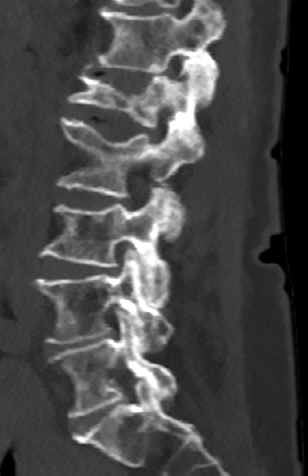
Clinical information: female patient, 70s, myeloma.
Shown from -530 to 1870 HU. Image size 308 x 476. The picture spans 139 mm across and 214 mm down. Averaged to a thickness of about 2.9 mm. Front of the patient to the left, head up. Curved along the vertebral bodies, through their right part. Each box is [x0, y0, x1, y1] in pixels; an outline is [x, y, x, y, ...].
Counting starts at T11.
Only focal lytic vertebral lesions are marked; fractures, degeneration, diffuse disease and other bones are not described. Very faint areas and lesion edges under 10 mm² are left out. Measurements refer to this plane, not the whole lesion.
Sagittal CT reformat of the spine, 40 keV virtual monoenergetic image; non-contrast, dual-layer spectral CT.
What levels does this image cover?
Vertebrae in view: T11 to L5.
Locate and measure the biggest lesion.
Osteolytic lesion, 24 x 17 mm, outline [89, 287, 104, 288, 106, 290, 106, 298, 102, 300, 101, 308, 93, 314, 93, 322, 89, 331, 84, 335, 80, 335, 77, 323, 78, 313, 68, 307, 68, 292, 76, 290, 78, 293, 77, 297, 82, 299].
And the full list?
- Osteolytic lesion, 18 x 11 mm, outline [144, 24, 149, 25, 149, 32, 153, 40, 158, 41, 164, 37, 169, 45, 164, 57, 159, 57, 159, 50, 157, 48, 151, 53, 144, 50, 144, 42, 142, 40, 142, 28].
- Osteolytic lesion, 8 x 3 mm, at [96, 145, 111, 152].
- Osteolytic lesion, 18 x 14 mm, outline [108, 213, 112, 213, 112, 222, 106, 227, 106, 235, 108, 238, 106, 240, 98, 240, 96, 244, 96, 241, 91, 235, 87, 238, 79, 236, 77, 227, 81, 216, 90, 216, 90, 226, 93, 228, 96, 224, 101, 223].
- Osteolytic lesion, 24 x 17 mm, outline [89, 287, 104, 288, 106, 290, 106, 298, 102, 300, 101, 308, 93, 314, 93, 322, 89, 331, 84, 335, 80, 335, 77, 323, 78, 313, 68, 307, 68, 292, 76, 290, 78, 293, 77, 297, 82, 299].
- Osteolytic lesion, 7 x 4 mm, at [90, 384, 102, 397].